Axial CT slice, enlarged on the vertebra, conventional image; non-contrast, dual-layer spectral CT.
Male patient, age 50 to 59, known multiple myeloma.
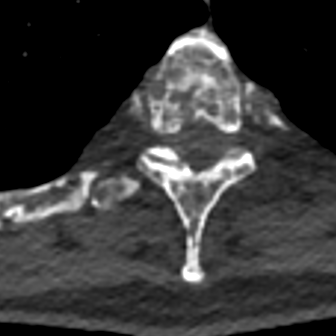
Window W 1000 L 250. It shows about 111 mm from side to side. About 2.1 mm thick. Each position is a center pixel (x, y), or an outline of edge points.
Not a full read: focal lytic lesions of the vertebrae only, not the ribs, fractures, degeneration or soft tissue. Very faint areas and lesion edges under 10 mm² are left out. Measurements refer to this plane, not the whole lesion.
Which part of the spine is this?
The slice lies in the thoracic spine.
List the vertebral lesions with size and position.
- 1.2 x 0.5 cm focal lytic lesion, in 3 parts (size of the first), outline (168, 68) (178, 68) (179, 78) (167, 79) (165, 92) (160, 97) (156, 97) (152, 94) (151, 87) (155, 80) (163, 77), center (180, 100) and center (206, 107).